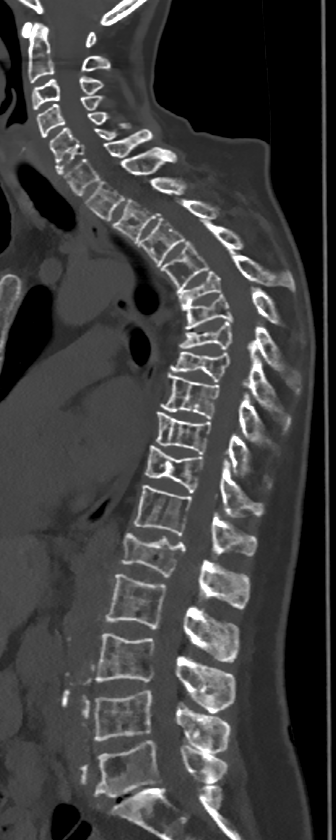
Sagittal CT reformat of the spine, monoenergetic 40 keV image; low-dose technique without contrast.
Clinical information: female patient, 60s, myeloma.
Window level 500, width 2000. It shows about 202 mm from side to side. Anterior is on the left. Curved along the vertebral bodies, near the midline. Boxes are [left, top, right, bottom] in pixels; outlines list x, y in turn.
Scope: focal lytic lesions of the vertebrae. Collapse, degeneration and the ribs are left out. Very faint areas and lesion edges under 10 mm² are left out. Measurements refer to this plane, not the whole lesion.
Levels shown: C1 to L5.
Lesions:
- 9 by 4 mm focal osteolytic lesion, at [32, 58, 46, 64].
- 10 by 6 mm focal osteolytic lesion, at [40, 86, 56, 96].
- 11 by 8 mm focal osteolytic lesion, at [79, 164, 93, 181].
- 10 by 5 mm focal osteolytic lesion, at [123, 218, 139, 227].
- 13 by 8 mm focal osteolytic lesion, at [145, 241, 165, 254].
- 15 by 11 mm focal osteolytic lesion, in 2 parts (size of the first), [168, 263, 192, 284] and [191, 256, 202, 266].
- 7 by 4 mm focal osteolytic lesion, in 2 parts (size of the first), [193, 309, 200, 319] and [218, 307, 225, 313].
- 8 by 6 mm focal osteolytic lesion, at [218, 331, 227, 343].
- 11 by 5 mm focal osteolytic lesion, at [212, 358, 225, 372].
- 9 by 6 mm focal osteolytic lesion, in 3 parts (size of the first), [190, 386, 201, 398], [177, 381, 182, 390] and [175, 399, 181, 406].
- 8 by 5 mm focal osteolytic lesion, in 3 parts (size of the first), [182, 435, 192, 444], [200, 427, 207, 441] and [162, 431, 167, 441].
- 9 by 7 mm focal osteolytic lesion, in 2 parts (size of the first), [172, 463, 183, 476] and [153, 459, 164, 472].
- 20 by 7 mm focal osteolytic lesion, in 3 parts (size of the first), [141, 493, 160, 521], [158, 502, 166, 521] and [182, 500, 186, 506].
- 5 by 3 mm focal osteolytic lesion, at [128, 542, 132, 550].
- 22 by 12 mm focal osteolytic lesion, in 4 parts (size of the first), outline [152, 591, 161, 591, 161, 594, 157, 601, 157, 609, 153, 615, 155, 619, 152, 622, 148, 622, 148, 614, 146, 612, 143, 612, 139, 617, 136, 617, 135, 615, 140, 606, 145, 606, 148, 609, 149, 608, 149, 603, 151, 600, 147, 596], [133, 588, 143, 596], [115, 608, 121, 615] and [118, 592, 124, 601].
- 13 by 6 mm focal osteolytic lesion, in 3 parts (size of the first), [107, 637, 116, 658], [120, 661, 130, 673] and [107, 668, 111, 676].
- 20 by 11 mm focal osteolytic lesion, in 4 parts (size of the first), [99, 701, 117, 732], [130, 701, 144, 730], [122, 718, 130, 730] and [117, 703, 125, 710].
- 17 by 12 mm focal osteolytic lesion, at [105, 756, 129, 778].
- 17 by 6 mm focal osteolytic lesion, at [140, 745, 150, 773].
- 12 by 4 mm focal osteolytic lesion, at [188, 758, 199, 775].